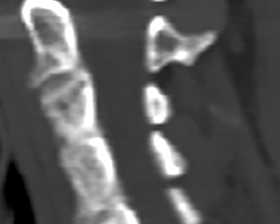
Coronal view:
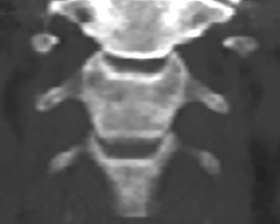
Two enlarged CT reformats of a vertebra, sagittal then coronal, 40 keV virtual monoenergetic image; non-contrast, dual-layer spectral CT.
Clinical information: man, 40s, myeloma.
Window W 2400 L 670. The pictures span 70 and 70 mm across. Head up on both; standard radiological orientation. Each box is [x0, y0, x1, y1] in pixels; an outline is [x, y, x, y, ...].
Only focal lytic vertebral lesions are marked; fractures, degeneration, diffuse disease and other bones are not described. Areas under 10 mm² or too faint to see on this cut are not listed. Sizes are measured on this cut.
The pictures show the cervical spine.
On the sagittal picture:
7 x 4 mm lytic lesion, at [34, 16, 53, 41].
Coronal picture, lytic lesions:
No focal lytic lesion is marked on this image.